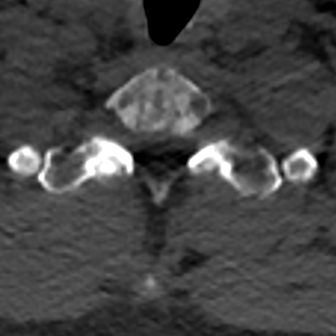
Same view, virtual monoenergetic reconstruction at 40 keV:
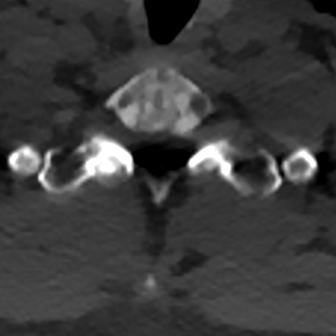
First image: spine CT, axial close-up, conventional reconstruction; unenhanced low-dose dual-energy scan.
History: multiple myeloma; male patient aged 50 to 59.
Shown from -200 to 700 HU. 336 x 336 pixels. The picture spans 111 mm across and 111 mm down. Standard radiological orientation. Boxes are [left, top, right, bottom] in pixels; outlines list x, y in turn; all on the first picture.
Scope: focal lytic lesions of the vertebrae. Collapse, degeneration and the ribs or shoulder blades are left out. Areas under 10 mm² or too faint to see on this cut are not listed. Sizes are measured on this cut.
Cervical and thoracic spine.
Spine lesions on this image:
6 x 3 mm focal lytic lesion, at [154, 91, 162, 107]. Focal lytic lesion, 5 x 4 mm, at [157, 66, 168, 80]. 7 x 5 mm focal lytic lesion, at [190, 94, 206, 115].
Summary: three focal lytic lesions. The largest measures 7 x 5 mm.